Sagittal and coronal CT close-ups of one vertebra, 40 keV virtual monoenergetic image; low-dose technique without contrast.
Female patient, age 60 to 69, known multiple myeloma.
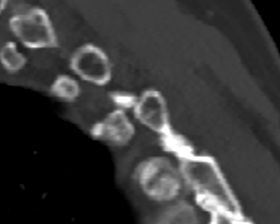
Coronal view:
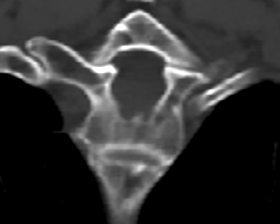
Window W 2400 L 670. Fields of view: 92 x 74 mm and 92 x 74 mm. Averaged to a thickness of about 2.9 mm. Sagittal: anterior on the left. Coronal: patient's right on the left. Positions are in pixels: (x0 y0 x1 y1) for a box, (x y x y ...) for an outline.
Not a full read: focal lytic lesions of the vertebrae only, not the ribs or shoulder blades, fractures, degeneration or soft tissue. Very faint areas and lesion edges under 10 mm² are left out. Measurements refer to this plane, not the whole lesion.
Thoracic spine.
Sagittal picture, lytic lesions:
| Finding | Size | Location |
|---|---|---|
| focal osteolytic lesion | 8 x 5 mm | (81 55 101 74) |
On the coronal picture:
| Label | Size on this cut | Position |
|---|---|---|
| focal osteolytic lesion | 7 x 4 mm | (88 120 101 139) |
| focal osteolytic lesion | 5 x 4 mm | (135 125 147 137) |
| focal osteolytic lesion | 7 x 5 mm | (123 174 140 195) |